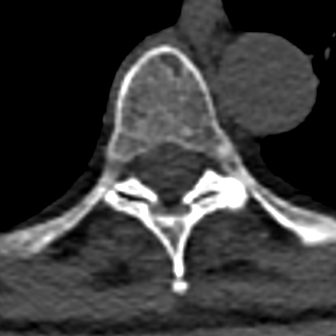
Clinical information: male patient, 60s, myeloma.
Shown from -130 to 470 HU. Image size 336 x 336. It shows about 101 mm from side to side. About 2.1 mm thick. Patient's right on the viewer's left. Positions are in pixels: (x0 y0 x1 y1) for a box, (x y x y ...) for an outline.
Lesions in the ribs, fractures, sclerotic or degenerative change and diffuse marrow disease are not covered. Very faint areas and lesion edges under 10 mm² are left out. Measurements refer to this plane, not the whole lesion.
Spine CT, axial close-up, standard (polyenergetic) image; non-contrast, dual-layer spectral CT.
The slice lies in the thoracic spine.
Vertebra: (105 45 247 272).
Spine lesions on this image:
8 mm focal osteolytic lesion, at (160 55 182 76).
Total: one focal osteolytic lesion.